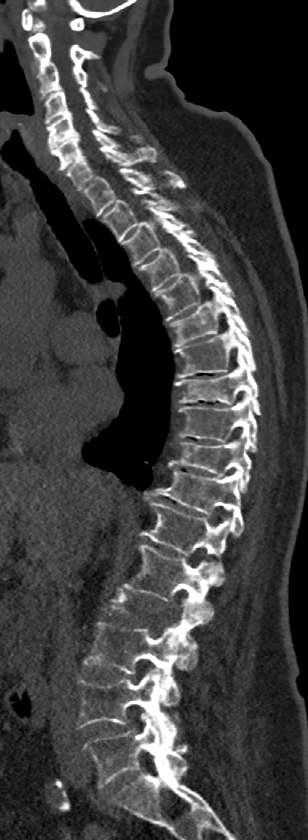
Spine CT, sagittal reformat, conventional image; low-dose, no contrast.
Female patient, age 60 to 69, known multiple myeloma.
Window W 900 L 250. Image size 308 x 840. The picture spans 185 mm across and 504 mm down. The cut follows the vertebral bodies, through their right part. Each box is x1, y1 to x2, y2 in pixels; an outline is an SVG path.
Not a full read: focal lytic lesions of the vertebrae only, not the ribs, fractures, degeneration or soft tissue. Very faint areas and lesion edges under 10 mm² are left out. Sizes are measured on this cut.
Levels shown: C1 to L5.
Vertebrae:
C1: x1=22 y1=9 x2=83 y2=30; C2: x1=28 y1=33 x2=99 y2=69; C3: x1=38 y1=63 x2=104 y2=99; C4: x1=44 y1=87 x2=96 y2=123; C5: x1=47 y1=110 x2=119 y2=148; C6: x1=51 y1=130 x2=141 y2=170; C7: x1=67 y1=145 x2=157 y2=190; T1: x1=84 y1=169 x2=185 y2=215; T2: x1=103 y1=190 x2=176 y2=241; T3: x1=123 y1=208 x2=192 y2=264; T4: x1=140 y1=233 x2=215 y2=290; T5: x1=156 y1=258 x2=230 y2=319; T6: x1=171 y1=286 x2=248 y2=346; T7: x1=176 y1=319 x2=254 y2=377; T8: x1=177 y1=355 x2=259 y2=413; T9: x1=179 y1=395 x2=257 y2=451; T10: x1=169 y1=435 x2=251 y2=490; T11: x1=150 y1=472 x2=243 y2=535; T12: x1=141 y1=502 x2=230 y2=585; L1: x1=124 y1=545 x2=214 y2=623; L2: x1=110 y1=589 x2=205 y2=637; L3: x1=84 y1=622 x2=195 y2=705; L4: x1=78 y1=669 x2=176 y2=746; L5: x1=84 y1=714 x2=187 y2=787
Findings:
0.5 x 0.3 cm focal osteolytic lesion, at x1=46 y1=68 x2=51 y2=76. Focal osteolytic lesion, 1.0 x 0.6 cm, at x1=111 y1=219 x2=125 y2=233. Focal osteolytic lesion, 0.8 x 0.6 cm, at x1=155 y1=271 x2=165 y2=282. 0.9 x 0.6 cm focal osteolytic lesion, at x1=172 y1=288 x2=184 y2=301. Focal osteolytic lesion, 0.9 x 0.7 cm, at x1=184 y1=325 x2=198 y2=336. 1.2 x 0.7 cm focal osteolytic lesion, at x1=220 y1=378 x2=232 y2=396. Focal osteolytic lesion, 1.4 x 0.8 cm, at x1=211 y1=449 x2=232 y2=470. 1.0 x 0.8 cm focal osteolytic lesion, at x1=207 y1=482 x2=221 y2=497. Focal osteolytic lesion, 0.9 x 0.7 cm, at x1=138 y1=575 x2=150 y2=588. Focal osteolytic lesion, 2.5 x 2.1 cm, outline M107 627L110 629H117L121 632H136L141 637L142 649L139 652H134L126 644L124 645L122 647V655L120 657L122 663H116L115 659L119 656L121 651L119 650L116 652L113 650L109 646L107 640L102 638L105 635Z.
In all, ten focal osteolytic lesions on this image. The largest measures 2.5 x 2.1 cm.